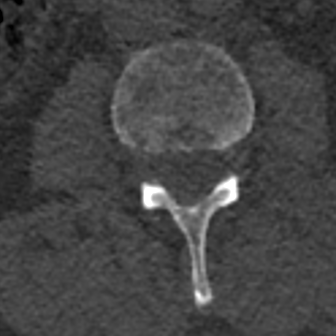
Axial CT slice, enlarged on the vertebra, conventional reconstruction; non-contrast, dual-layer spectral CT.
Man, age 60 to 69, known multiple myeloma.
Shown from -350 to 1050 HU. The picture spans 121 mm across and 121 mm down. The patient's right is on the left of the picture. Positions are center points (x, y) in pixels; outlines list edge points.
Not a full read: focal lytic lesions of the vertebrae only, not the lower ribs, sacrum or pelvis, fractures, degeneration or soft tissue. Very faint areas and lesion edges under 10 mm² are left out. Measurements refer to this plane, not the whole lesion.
Lumbar spine.
Level: L3.
Findings:
| Label | Size on this cut | Position |
|---|---|---|
| focal lytic lesion | 10 x 7 mm | in 2 parts (size of the first), center (146, 94) and center (137, 138) |
| focal lytic lesion | 17 x 8 mm | center (190, 132) |